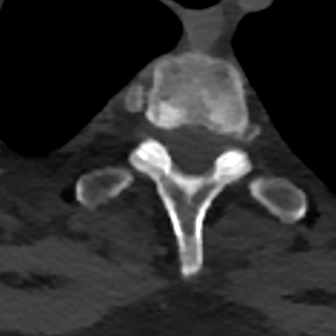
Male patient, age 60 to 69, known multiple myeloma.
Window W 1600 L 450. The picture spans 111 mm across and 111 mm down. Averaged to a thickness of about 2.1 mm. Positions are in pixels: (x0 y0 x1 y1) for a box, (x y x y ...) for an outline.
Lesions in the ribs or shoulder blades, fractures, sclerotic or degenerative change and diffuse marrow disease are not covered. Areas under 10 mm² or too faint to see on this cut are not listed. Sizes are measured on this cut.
Axial CT slice, enlarged on the vertebra, monoenergetic 40 keV image; low-dose technique without contrast.
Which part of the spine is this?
Thoracic spine.
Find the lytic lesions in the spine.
No lytic lesion is recorded on this cut.